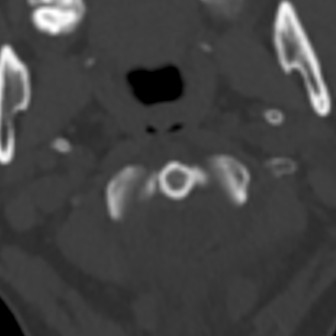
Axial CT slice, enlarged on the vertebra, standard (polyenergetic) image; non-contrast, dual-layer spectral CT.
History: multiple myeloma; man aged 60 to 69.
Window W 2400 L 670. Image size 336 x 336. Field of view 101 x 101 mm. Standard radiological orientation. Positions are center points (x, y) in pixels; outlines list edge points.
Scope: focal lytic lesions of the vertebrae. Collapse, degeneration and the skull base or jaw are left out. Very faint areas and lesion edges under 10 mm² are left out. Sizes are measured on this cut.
The slice cuts parts of C1 and C2.
Recorded lesions:
No lytic lesion was outlined on this cut.